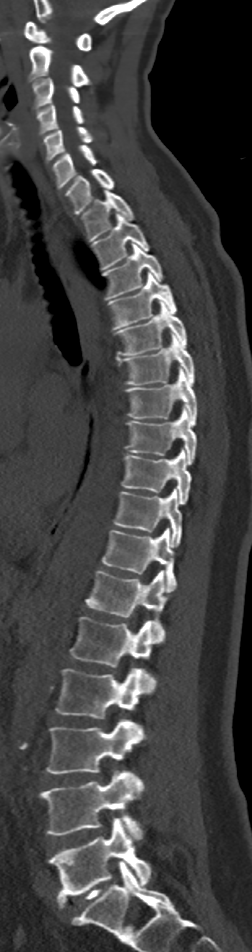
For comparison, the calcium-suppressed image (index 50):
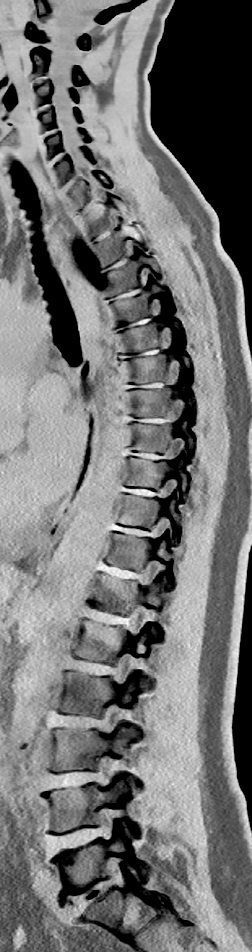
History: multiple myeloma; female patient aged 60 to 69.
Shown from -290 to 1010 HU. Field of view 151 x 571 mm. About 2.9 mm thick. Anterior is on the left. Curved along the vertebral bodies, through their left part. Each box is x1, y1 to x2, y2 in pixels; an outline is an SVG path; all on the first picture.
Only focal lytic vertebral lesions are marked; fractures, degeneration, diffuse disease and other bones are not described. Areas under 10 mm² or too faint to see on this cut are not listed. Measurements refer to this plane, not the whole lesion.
First image: sagittal CT reformat of the spine, conventional image; non-contrast, dual-layer spectral CT.
Vertebrae in view: C1 to L5.
Recorded lesions:
[{"label": "focal lytic lesion", "size": "11 x 9 mm", "location": "seen as 2 separate areas, of which the first was measured, x1=96 y1=628 x2=113 y2=643 and x1=86 y1=623 x2=93 y2=633"}]